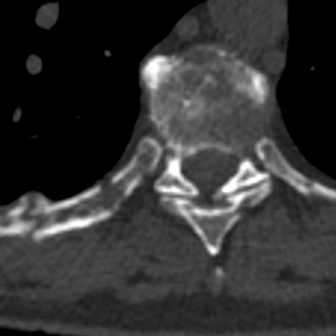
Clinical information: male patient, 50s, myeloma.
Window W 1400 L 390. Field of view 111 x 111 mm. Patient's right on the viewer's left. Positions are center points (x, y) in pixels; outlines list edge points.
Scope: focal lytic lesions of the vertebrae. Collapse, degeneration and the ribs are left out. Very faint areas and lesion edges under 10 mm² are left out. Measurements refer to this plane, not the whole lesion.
Spine CT, axial close-up, standard (polyenergetic) image; non-contrast, dual-layer spectral CT.
Region: thoracic spine.
Spine lesions on this image:
[{"label": "focal osteolytic lesion", "size": "6 by 4 mm", "location": "in 2 parts (size of the first), center (192, 80) and center (220, 75)"},
{"label": "focal osteolytic lesion", "size": "8 by 5 mm", "location": "center (201, 57)"}]